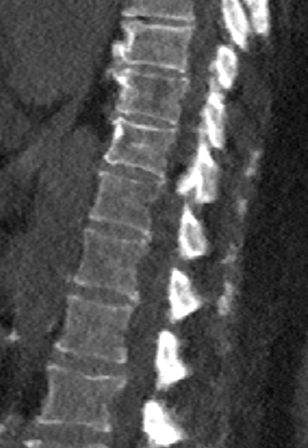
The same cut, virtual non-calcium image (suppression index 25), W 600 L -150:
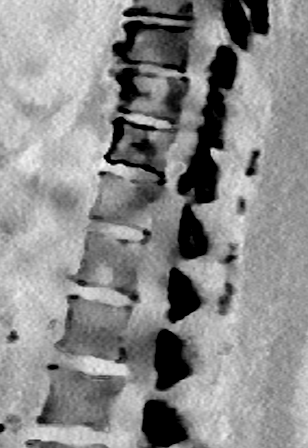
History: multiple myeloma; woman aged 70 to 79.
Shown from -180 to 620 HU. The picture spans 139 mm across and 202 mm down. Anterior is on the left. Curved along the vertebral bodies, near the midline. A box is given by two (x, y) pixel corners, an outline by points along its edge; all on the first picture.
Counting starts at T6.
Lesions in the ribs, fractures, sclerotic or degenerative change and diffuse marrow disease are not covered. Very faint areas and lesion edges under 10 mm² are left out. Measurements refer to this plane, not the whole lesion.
First image: spine CT, sagittal reformat, 80 keV virtual monoenergetic image; non-contrast, dual-layer spectral CT.
Levels shown: T6 to L3.
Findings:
| Finding | Size | Location |
|---|---|---|
| focal lytic lesion | 15 mm | (149, 78)-(168, 109) |
| focal lytic lesion | 10 mm | (117, 133)-(133, 154) |
| focal lytic lesion | 6 mm | (135, 156)-(148, 162) |